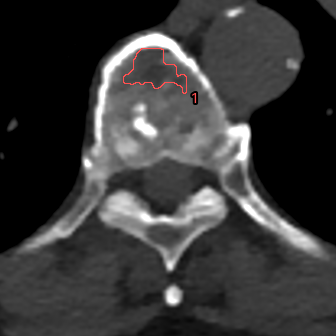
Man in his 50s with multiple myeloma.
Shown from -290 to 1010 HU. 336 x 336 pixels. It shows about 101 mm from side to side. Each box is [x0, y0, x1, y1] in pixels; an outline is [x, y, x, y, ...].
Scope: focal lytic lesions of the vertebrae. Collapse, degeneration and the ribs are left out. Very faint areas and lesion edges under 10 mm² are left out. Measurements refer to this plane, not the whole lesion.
Axial CT slice, enlarged on the vertebra, monoenergetic 40 keV image; low-dose technique without contrast.
Thoracic spine.
The vertebra's cross-section is at [95, 36, 234, 269].
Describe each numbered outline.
1. Lytic lesion, 19 by 12 mm, outline [142, 49, 162, 50, 162, 62, 165, 65, 173, 65, 177, 77, 185, 77, 185, 91, 174, 81, 164, 81, 157, 87, 151, 81, 125, 82, 124, 77, 134, 69, 134, 60].